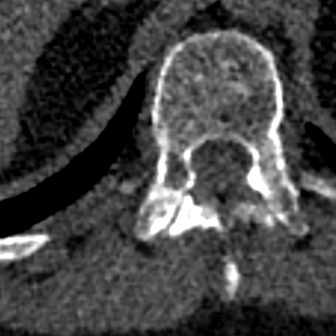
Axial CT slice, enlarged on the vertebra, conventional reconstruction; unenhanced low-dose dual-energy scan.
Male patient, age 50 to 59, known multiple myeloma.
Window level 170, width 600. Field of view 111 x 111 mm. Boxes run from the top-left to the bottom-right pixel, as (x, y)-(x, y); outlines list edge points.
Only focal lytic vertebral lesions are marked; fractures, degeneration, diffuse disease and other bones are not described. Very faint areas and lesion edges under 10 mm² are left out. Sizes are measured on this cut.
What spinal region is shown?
Region: thoracic and lumbar spine.
Vertebra: (135, 31)-(308, 239).
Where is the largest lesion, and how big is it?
14 by 9 mm focal osteolytic lesion, at (247, 81)-(275, 121).
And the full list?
10 by 7 mm focal osteolytic lesion, at (167, 155)-(187, 186).
14 by 9 mm focal osteolytic lesion, at (247, 81)-(275, 121).